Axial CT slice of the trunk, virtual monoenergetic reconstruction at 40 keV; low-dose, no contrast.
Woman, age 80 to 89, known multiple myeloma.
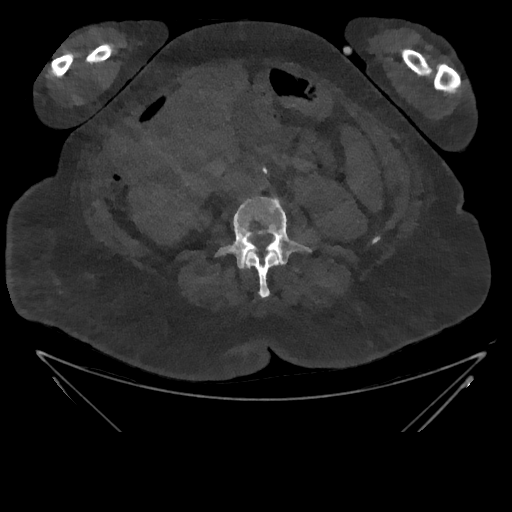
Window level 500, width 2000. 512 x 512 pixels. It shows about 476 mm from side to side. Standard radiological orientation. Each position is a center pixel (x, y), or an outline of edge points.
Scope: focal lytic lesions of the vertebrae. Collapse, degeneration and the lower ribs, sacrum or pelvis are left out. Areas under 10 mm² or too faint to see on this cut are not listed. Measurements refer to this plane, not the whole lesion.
Lumbar spine.
Findings:
19 x 14 mm lytic lesion, at center (258, 223).
9 x 5 mm lytic lesion, at center (284, 245).